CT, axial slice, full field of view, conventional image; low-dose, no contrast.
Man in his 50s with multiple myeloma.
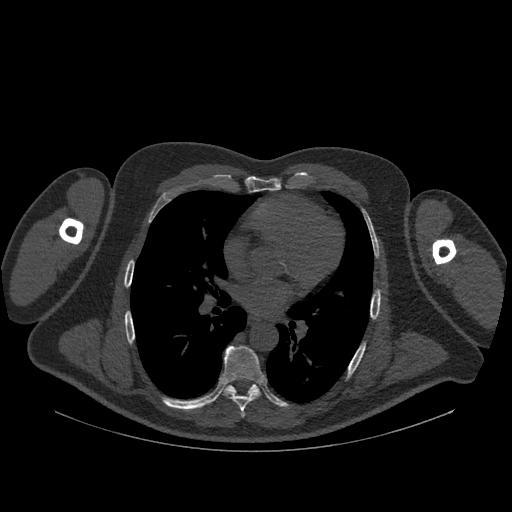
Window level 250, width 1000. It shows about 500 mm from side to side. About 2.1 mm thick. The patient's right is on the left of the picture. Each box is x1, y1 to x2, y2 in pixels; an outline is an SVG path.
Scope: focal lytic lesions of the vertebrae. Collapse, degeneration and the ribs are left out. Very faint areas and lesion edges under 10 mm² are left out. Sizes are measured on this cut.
Region: thoracic spine.
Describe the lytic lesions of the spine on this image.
No lytic lesion was outlined on this cut.